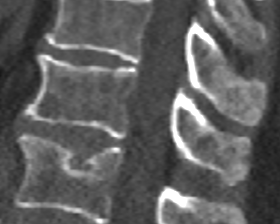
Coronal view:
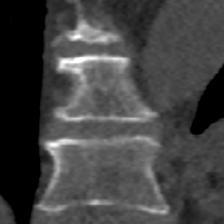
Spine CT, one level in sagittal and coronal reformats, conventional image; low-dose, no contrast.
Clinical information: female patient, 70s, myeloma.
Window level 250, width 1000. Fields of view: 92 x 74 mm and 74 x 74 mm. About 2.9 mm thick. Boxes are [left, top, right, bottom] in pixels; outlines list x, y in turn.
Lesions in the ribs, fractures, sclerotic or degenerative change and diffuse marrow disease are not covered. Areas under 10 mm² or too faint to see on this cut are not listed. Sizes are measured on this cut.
Region: thoracic spine.
The pictures are centered on T11. Neighbors in view: T9, T10 and T12.
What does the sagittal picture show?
8 by 6 mm osteolytic lesion, at [40, 93, 60, 116]. Osteolytic lesion, 5 by 4 mm, at [61, 79, 74, 91]. 12 by 8 mm osteolytic lesion, at [31, 170, 57, 198].
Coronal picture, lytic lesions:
Osteolytic lesion, 12 by 7 mm, at [95, 90, 123, 115]. Osteolytic lesion, 12 by 8 mm, at [95, 167, 118, 197].
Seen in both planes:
Sagittal [40, 93, 60, 116] matches coronal [95, 90, 123, 115]; AP 7 mm, transverse 9 mm, craniocaudal 8 mm.
Sagittal [31, 170, 57, 198] matches coronal [95, 167, 118, 197]; AP 9 mm, transverse 8 mm, craniocaudal 10 mm.